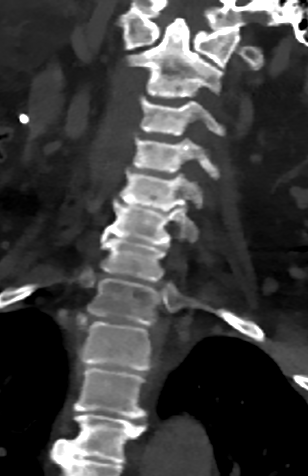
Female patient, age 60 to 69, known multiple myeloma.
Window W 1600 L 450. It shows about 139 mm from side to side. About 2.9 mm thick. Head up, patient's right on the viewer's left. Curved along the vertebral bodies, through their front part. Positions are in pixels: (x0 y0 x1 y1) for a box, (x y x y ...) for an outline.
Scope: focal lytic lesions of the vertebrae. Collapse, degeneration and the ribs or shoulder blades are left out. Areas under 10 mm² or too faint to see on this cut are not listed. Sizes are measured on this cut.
Spine CT, coronal reformat, 40 keV virtual monoenergetic image; non-contrast, dual-layer spectral CT.
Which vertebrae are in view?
Levels shown: C1 to T5.
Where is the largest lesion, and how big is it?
17 by 6 mm osteolytic lesion, at (161 64 198 78).
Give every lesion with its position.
- 17 by 6 mm osteolytic lesion, at (161 64 198 78).
- 5 by 3 mm osteolytic lesion, at (164 150 175 156).
- 10 by 6 mm osteolytic lesion, at (133 288 149 304).